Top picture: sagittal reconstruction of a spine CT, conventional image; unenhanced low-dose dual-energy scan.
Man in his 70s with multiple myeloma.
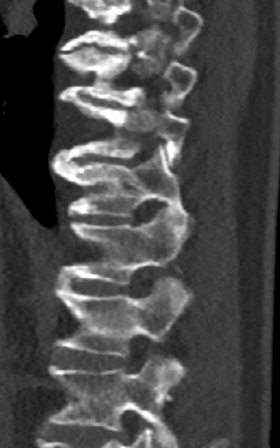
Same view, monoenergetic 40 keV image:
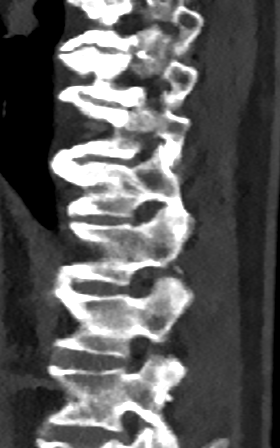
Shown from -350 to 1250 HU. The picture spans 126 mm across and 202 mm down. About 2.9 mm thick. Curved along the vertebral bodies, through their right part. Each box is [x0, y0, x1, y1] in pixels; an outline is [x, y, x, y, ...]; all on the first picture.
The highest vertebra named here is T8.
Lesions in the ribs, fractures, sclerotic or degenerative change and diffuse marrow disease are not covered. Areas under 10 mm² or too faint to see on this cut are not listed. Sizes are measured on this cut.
Vertebrae in view: T8 to L3.
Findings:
- 11 by 7 mm focal osteolytic lesion, at [139, 174, 161, 188].